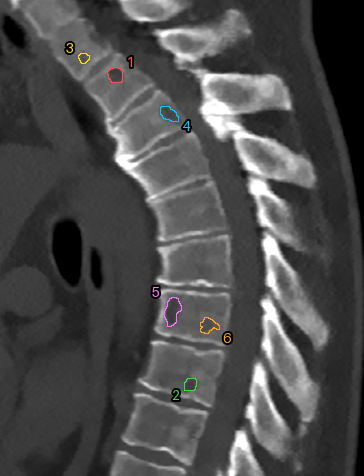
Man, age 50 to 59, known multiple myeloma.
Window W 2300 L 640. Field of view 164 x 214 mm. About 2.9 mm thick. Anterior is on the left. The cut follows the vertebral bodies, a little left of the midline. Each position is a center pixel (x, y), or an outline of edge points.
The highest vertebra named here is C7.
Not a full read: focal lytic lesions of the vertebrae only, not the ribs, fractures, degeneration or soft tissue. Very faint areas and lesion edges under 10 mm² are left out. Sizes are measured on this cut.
Spine CT, sagittal reformat, monoenergetic 40 keV image; unenhanced low-dose dual-energy scan.
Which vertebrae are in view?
Levels shown: C7 to T10.
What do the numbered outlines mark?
1. Focal lytic lesion, 7 by 6 mm, at center (114, 74).
2. Focal lytic lesion, 6 by 5 mm, at center (190, 384).
3. Focal lytic lesion, 4 by 4 mm, at center (83, 58).
4. Focal lytic lesion, 9 by 5 mm, at center (169, 113).
5. Focal lytic lesion, 13 by 6 mm, at center (172, 311).
6. Focal lytic lesion, 8 by 6 mm, at center (209, 325).